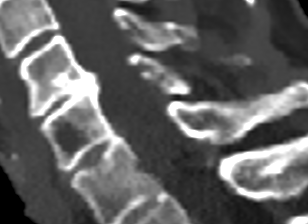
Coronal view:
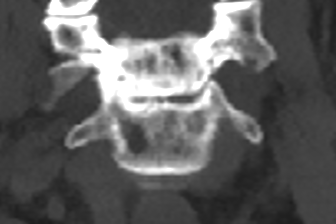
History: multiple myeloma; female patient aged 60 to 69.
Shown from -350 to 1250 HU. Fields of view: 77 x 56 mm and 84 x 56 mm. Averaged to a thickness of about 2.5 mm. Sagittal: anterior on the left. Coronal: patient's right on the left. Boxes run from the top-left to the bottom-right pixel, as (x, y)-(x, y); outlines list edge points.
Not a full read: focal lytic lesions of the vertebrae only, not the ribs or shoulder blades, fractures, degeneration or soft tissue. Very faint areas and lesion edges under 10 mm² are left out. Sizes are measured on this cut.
Spine CT, one level in sagittal and coronal reformats, 40 keV virtual monoenergetic image; non-contrast, dual-layer spectral CT.
The pictures show the cervical and thoracic spine.
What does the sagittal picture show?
8 x 6 mm lytic lesion, outline (60, 123) (69, 123) (80, 131) (87, 139) (86, 143) (71, 152) (63, 149) (55, 140) (55, 131).
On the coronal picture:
Lytic lesion, 11 x 6 mm, outline (123, 120) (143, 128) (152, 154) (131, 151) (121, 134).
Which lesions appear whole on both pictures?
Sagittal (55, 123)-(87, 152) matches coronal (121, 120)-(153, 154); AP 8 mm, transverse 8 mm, craniocaudal 9 mm.